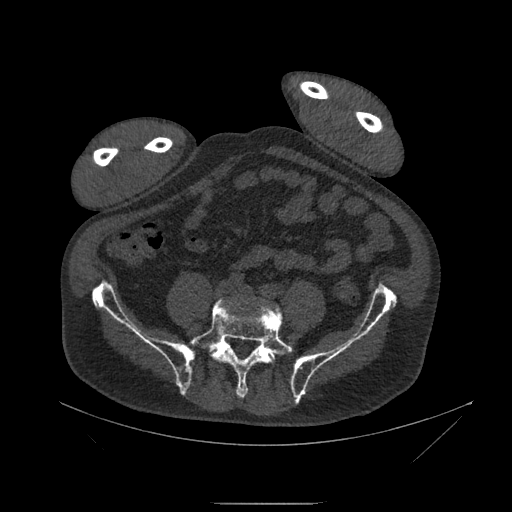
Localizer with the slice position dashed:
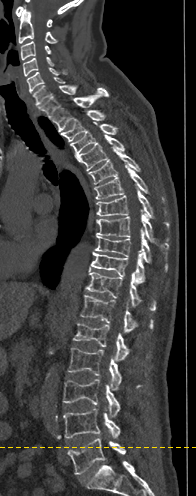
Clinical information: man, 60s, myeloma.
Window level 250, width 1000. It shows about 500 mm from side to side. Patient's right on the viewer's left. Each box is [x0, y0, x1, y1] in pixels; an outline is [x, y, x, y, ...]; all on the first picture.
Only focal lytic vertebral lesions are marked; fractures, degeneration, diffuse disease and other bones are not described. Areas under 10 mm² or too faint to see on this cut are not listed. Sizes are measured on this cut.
First image: axial CT slice of the trunk, standard (polyenergetic) image; non-contrast, dual-layer spectral CT.
Level: L5.
L5 lies at [191, 300, 291, 397].
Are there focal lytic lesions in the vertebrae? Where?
7 x 4 mm focal lytic lesion, at [214, 324, 217, 330]. Focal lytic lesion, 18 x 12 mm, in 2 parts (size of the first), [235, 324, 252, 336] and [227, 323, 236, 329].
In all, two focal lytic lesions on this image. Largest: 18 x 12 mm.